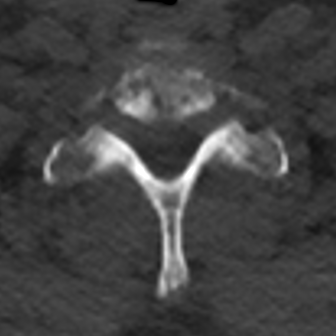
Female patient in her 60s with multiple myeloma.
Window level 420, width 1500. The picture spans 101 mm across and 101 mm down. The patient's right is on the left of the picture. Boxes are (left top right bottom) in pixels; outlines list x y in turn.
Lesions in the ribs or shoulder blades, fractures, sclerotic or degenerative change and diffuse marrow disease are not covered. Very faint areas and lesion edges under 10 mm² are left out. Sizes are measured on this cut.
Axial CT slice, enlarged on the vertebra, standard (polyenergetic) image; non-contrast, dual-layer spectral CT.
The slice lies in the cervical and thoracic spine.
Findings:
Focal lytic lesion, 0.7 x 0.4 cm, at (128 77 150 93).
Summary: one focal lytic lesion.